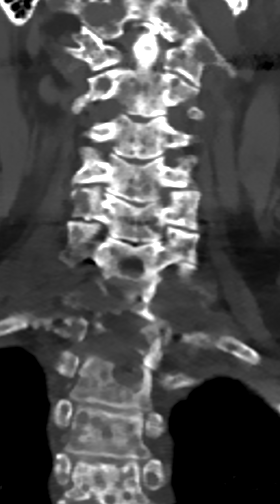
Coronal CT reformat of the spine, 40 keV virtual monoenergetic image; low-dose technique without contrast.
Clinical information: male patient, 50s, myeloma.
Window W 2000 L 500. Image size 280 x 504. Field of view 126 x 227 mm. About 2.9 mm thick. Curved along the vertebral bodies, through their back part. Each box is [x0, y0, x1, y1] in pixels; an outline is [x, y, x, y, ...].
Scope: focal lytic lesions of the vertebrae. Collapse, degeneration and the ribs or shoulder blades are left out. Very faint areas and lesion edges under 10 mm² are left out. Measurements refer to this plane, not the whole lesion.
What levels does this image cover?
Vertebrae in view: C1 to T4.
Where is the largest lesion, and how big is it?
Focal osteolytic lesion, 61 x 49 mm, seen as 2 separate areas, of which the first was measured, outline [111, 277, 147, 285, 123, 293, 127, 303, 140, 294, 132, 309, 148, 322, 138, 329, 149, 346, 137, 350, 142, 363, 133, 369, 142, 377, 134, 384, 139, 388, 136, 392, 119, 386, 113, 376, 115, 363, 97, 354, 87, 355, 79, 367, 78, 356, 64, 349, 53, 370, 31, 354, 41, 346, 35, 340, 37, 334, 53, 327, 51, 316, 40, 317, 36, 311, 57, 301, 75, 308, 78, 305, 69, 299, 83, 292, 76, 286, 91, 280, 107, 295, 104, 281] and outline [121, 257, 136, 258, 140, 260, 142, 262, 142, 272, 137, 277, 123, 274, 118, 268].
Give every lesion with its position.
- Focal osteolytic lesion, 7 x 6 mm, at [96, 77, 110, 90].
- Focal osteolytic lesion, 5 x 3 mm, at [163, 134, 171, 141].
- Focal osteolytic lesion, 61 x 49 mm, seen as 2 separate areas, of which the first was measured, outline [111, 277, 147, 285, 123, 293, 127, 303, 140, 294, 132, 309, 148, 322, 138, 329, 149, 346, 137, 350, 142, 363, 133, 369, 142, 377, 134, 384, 139, 388, 136, 392, 119, 386, 113, 376, 115, 363, 97, 354, 87, 355, 79, 367, 78, 356, 64, 349, 53, 370, 31, 354, 41, 346, 35, 340, 37, 334, 53, 327, 51, 316, 40, 317, 36, 311, 57, 301, 75, 308, 78, 305, 69, 299, 83, 292, 76, 286, 91, 280, 107, 295, 104, 281] and outline [121, 257, 136, 258, 140, 260, 142, 262, 142, 272, 137, 277, 123, 274, 118, 268].
- Focal osteolytic lesion, 11 x 6 mm, seen as 2 separate areas, of which the first was measured, [77, 412, 101, 424] and [72, 425, 82, 438].
- Focal osteolytic lesion, 4 x 3 mm, seen as 2 separate areas, of which the first was measured, [129, 437, 138, 444] and [126, 424, 133, 432].
- Focal osteolytic lesion, 9 x 4 mm, at [115, 474, 131, 486].